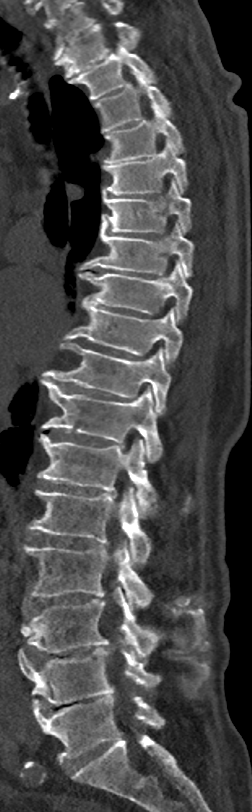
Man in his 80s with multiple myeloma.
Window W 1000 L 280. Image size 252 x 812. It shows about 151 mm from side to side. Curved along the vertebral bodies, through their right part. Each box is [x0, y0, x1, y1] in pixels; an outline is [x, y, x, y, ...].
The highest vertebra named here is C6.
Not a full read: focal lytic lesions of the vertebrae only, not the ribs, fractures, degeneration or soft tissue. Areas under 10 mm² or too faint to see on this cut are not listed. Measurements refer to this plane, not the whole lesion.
Spine CT, sagittal reformat, standard (polyenergetic) image; non-contrast, dual-layer spectral CT.
Levels shown: C6 to L5.
Lesions:
9 x 5 mm osteolytic lesion, at [74, 420, 88, 428]. 10 x 5 mm osteolytic lesion, at [65, 627, 80, 635].
Total: two osteolytic lesions.